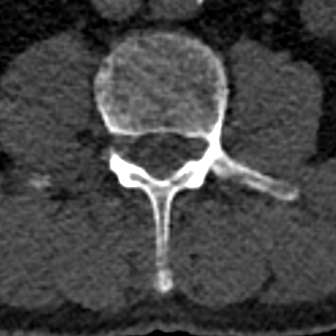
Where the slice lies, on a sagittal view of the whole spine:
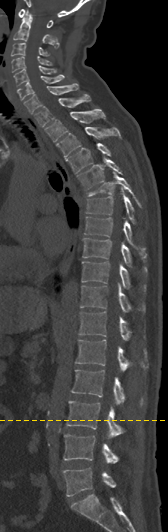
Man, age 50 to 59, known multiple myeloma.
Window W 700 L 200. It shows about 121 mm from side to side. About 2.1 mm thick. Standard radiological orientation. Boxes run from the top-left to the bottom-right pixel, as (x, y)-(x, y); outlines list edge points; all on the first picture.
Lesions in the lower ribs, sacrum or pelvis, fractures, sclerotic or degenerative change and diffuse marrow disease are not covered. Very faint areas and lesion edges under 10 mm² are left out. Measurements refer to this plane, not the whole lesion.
Top picture: axial CT slice, enlarged on the vertebra, conventional image; low-dose, no contrast.
Level: L3.
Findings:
Focal lytic lesion, 6 x 4 mm, at (113, 67)-(125, 80). 8 x 4 mm focal lytic lesion, at (148, 94)-(166, 109). Focal lytic lesion, 11 x 6 mm, at (192, 83)-(212, 108).
Total: three focal lytic lesions. Largest: 11 x 6 mm.